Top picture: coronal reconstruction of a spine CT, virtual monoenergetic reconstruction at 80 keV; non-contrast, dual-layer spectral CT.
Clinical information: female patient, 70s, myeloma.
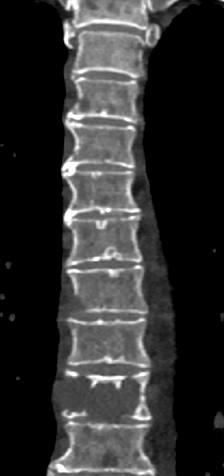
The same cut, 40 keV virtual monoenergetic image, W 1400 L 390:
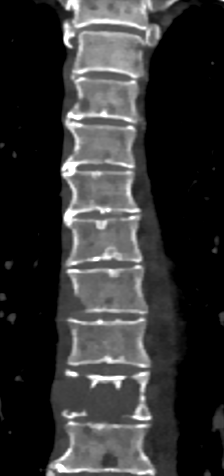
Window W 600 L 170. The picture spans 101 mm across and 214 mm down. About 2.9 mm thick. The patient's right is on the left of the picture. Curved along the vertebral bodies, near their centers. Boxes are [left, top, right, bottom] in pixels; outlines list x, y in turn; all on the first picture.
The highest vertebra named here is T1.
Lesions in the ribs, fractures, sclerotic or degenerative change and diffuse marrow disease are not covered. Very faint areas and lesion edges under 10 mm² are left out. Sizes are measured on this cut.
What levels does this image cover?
Vertebrae in view: T1 to T10.
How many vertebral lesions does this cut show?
Six focal osteolytic lesions.
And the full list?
Partly shown focal osteolytic lesion, at [83, 0, 97, 9].
0.6 x 0.5 cm focal osteolytic lesion, at [79, 98, 89, 110].
0.7 x 0.5 cm focal osteolytic lesion, at [72, 297, 85, 311].
3.4 x 1.8 cm focal osteolytic lesion, outline [79, 376, 89, 380, 90, 388, 94, 388, 98, 383, 111, 383, 116, 389, 129, 377, 138, 384, 138, 405, 130, 415, 89, 413, 85, 409, 71, 411, 68, 406, 72, 401, 72, 380].
0.8 x 0.3 cm focal osteolytic lesion, at [83, 427, 97, 439].
0.8 x 0.7 cm focal osteolytic lesion, at [101, 453, 117, 467].